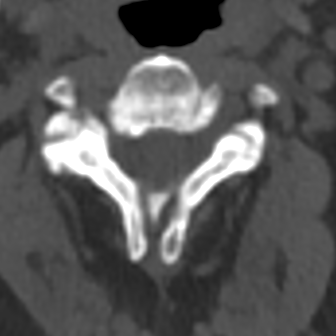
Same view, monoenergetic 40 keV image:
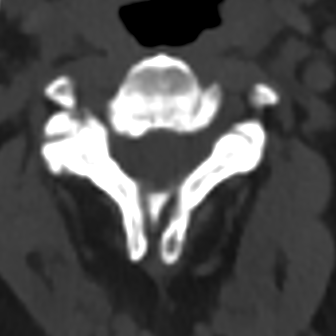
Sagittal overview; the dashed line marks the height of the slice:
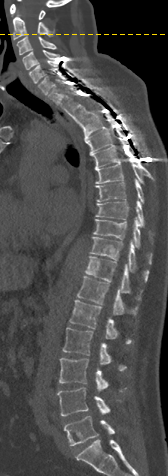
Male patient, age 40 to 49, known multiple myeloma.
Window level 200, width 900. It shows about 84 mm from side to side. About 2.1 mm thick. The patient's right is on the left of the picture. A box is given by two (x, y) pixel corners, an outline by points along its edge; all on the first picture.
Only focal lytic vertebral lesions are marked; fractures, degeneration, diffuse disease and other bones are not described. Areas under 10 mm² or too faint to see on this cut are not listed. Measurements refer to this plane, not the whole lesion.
Top picture: spine CT, axial close-up, virtual monoenergetic reconstruction at 80 keV; non-contrast, dual-layer spectral CT.
Levels in the slice: C2 and C3.
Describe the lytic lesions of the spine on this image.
No lytic lesion was outlined on this cut.